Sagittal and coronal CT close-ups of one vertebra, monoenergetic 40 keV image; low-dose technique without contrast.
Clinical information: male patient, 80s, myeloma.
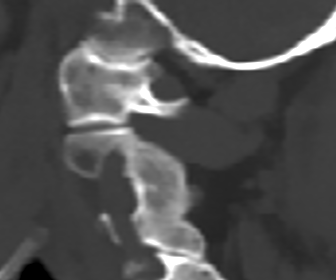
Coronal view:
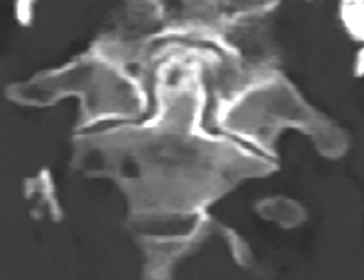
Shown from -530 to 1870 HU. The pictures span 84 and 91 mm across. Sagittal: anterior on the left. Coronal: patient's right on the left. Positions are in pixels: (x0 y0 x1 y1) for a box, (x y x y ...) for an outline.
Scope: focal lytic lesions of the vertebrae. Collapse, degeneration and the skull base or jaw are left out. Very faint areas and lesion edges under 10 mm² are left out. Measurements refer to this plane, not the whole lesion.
The pictures show the cervical spine.
Centered on C2. Neighbors in view: C1, C3 and C4.
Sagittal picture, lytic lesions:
Focal osteolytic lesion, 7 mm, at (71 149 94 169).
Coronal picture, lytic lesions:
Focal osteolytic lesion, 6 mm, at (82 149 103 169). 6 mm focal osteolytic lesion, at (120 156 138 179).
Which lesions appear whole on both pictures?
Sagittal (71 149 94 169) matches coronal (82 149 103 169).